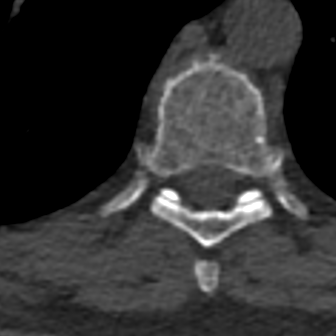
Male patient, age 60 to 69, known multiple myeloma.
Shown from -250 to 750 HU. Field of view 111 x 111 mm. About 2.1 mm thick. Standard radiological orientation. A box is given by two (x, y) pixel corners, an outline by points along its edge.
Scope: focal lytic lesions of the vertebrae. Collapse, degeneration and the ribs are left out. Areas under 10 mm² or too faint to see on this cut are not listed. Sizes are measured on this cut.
Axial CT of the spine, zoomed in, conventional image; non-contrast, dual-layer spectral CT.
The slice lies in the thoracic spine.
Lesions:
- Osteolytic lesion, 6 x 5 mm, at (161, 154)-(177, 168).